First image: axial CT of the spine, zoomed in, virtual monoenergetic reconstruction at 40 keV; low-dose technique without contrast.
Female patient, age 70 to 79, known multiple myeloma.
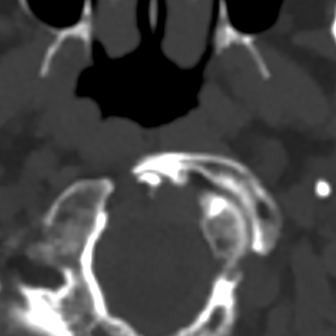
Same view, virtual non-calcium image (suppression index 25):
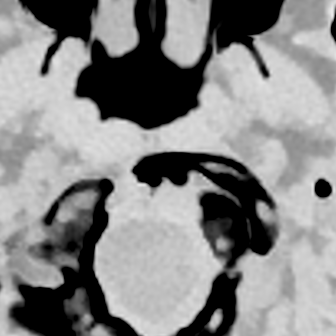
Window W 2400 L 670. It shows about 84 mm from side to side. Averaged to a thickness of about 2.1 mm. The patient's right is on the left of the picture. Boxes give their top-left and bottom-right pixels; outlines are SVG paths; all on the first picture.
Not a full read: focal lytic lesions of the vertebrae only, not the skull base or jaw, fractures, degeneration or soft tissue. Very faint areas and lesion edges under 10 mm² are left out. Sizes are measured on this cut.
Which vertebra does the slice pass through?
The slice passes through C1.
The vertebra's cross-section is at x1=134 y1=153 x2=281 y2=254.
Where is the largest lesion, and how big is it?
No focal lytic lesion is marked on this image.